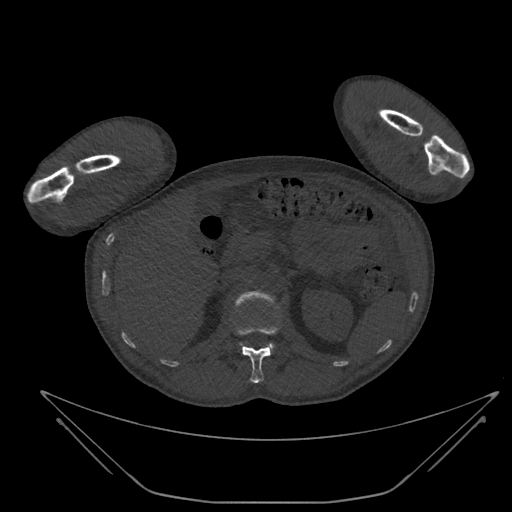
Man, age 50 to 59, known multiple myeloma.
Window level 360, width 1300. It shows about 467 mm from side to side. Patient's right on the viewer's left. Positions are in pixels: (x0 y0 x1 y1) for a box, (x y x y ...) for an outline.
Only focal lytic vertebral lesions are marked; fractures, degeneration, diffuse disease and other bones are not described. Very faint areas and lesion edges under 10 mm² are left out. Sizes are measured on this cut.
Axial CT slice of the trunk, conventional image; non-contrast, dual-layer spectral CT.
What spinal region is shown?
Lumbar spine.
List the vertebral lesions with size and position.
No lytic lesion is recorded on this cut.